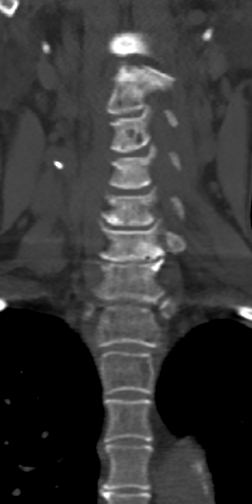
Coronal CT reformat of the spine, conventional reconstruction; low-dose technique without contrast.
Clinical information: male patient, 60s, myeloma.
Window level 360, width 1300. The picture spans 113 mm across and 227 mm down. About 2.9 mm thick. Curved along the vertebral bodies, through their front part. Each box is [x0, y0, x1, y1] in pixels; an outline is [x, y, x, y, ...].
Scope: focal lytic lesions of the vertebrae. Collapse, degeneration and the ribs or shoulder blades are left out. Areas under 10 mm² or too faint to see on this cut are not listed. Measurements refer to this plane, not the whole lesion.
The image shows C1 to T5.
Levels:
C1: [110, 34, 146, 55]
C2: [107, 67, 172, 114]
C3: [110, 107, 177, 152]
C4: [109, 158, 150, 188]
C5: [104, 196, 183, 225]
C6: [100, 225, 185, 261]
C7: [97, 260, 163, 302]
T1: [95, 306, 159, 345]
T2: [99, 351, 153, 393]
T3: [104, 399, 152, 440]
T4: [104, 445, 151, 488]
T5: [103, 492, 150, 503]
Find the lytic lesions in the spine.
| Finding | Size | Location |
|---|---|---|
| lytic lesion | 11 x 4 mm | [139, 359, 148, 383] |